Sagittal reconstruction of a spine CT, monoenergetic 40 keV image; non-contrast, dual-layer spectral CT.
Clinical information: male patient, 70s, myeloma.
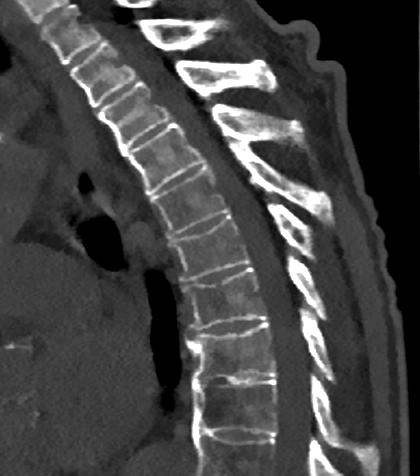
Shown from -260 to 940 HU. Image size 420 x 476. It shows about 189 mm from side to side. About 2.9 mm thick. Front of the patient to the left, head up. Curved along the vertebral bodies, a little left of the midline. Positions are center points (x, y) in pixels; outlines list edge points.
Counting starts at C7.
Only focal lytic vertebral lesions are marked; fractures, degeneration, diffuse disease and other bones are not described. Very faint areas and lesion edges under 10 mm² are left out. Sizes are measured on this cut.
Levels shown: C7 to T10.
Findings:
| Finding | Size | Location |
|---|---|---|
| focal lytic lesion | 9 mm | center (149, 156) |
| focal lytic lesion | 13 mm | center (211, 301) |
| focal lytic lesion | 8 mm | center (219, 357) |
| focal lytic lesion | 18 mm | seen as 2 separate areas, of which the first was measured, center (218, 406) and center (230, 464) |